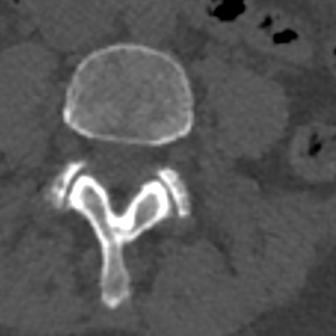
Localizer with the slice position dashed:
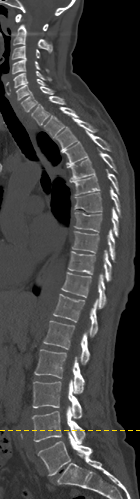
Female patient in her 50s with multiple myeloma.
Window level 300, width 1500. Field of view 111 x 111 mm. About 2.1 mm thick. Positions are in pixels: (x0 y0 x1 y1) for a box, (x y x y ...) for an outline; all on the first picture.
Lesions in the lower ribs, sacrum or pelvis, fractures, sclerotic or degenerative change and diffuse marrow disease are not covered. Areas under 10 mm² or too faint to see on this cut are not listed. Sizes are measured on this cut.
Top picture: transverse CT image centered on the spine, conventional image; low-dose technique without contrast.
Levels in the slice: L4 and L5.
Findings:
0.5 x 0.3 cm focal lytic lesion, at (108 55 119 65).
0.6 x 0.5 cm focal lytic lesion, at (149 106 163 122).